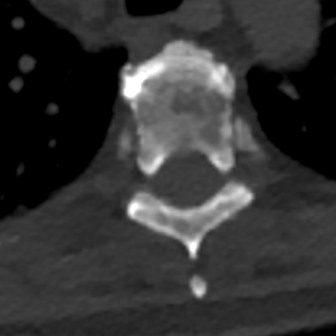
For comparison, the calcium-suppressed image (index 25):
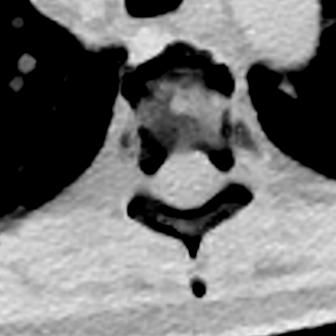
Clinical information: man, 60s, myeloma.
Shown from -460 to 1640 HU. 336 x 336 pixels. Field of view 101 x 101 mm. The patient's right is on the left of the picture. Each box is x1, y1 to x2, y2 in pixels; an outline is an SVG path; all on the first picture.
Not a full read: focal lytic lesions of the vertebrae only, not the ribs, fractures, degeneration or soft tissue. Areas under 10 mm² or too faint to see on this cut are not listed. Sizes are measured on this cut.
Top picture: axial CT slice, enlarged on the vertebra, virtual monoenergetic reconstruction at 40 keV; unenhanced low-dose dual-energy scan.
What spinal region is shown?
The slice lies in the thoracic spine.
The vertebra's cross-section is at x1=121 y1=57 x2=253 y2=257.
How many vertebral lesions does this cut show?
Two lytic lesions.
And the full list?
Lytic lesion, 1.0 x 0.8 cm, outline M194 90L201 106V116L175 111L171 107L177 93Z.
Lytic lesion, 0.8 x 0.6 cm, outline M210 122L221 123L217 143H210L199 135L200 129Z.